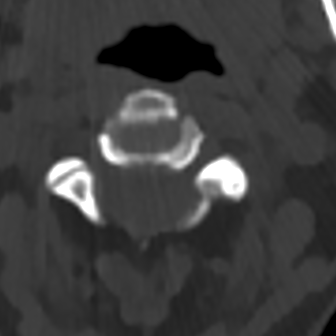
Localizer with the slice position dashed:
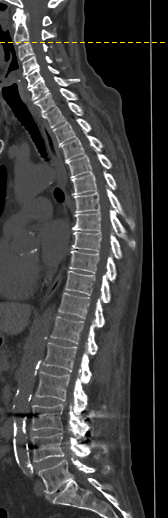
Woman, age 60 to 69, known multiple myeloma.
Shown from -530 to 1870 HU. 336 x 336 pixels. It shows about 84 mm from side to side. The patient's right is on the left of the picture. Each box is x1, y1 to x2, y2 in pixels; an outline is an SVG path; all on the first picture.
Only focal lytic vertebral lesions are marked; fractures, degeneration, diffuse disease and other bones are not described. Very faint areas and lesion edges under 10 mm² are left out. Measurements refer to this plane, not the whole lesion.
First image: transverse CT image centered on the spine, virtual monoenergetic reconstruction at 40 keV; unenhanced low-dose dual-energy scan.
Levels in the slice: C2 and C3.
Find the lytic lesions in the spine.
No lytic lesion was outlined on this cut.